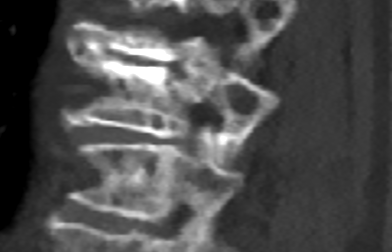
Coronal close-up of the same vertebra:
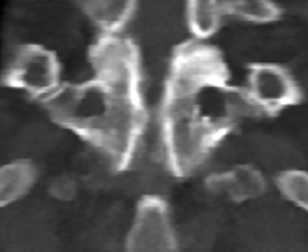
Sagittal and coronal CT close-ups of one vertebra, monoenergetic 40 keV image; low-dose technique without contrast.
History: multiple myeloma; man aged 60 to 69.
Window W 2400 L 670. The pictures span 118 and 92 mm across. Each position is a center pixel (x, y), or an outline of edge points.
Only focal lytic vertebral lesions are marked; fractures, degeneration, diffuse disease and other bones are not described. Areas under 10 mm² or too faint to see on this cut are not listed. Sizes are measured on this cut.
Region: thoracic spine.
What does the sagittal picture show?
| Finding | Size | Location |
|---|---|---|
| osteolytic lesion | 0.7 x 0.6 cm | center (244, 103) |
| osteolytic lesion | 0.7 x 0.5 cm | in 2 parts (size of the first), center (204, 179) and center (149, 167) |
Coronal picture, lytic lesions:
| Finding | Size | Location |
|---|---|---|
| osteolytic lesion | 0.7 x 0.6 cm | center (91, 105) |
| osteolytic lesion | 1.0 x 0.8 cm | center (211, 101) |
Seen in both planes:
Sagittal center (244, 103) matches coronal center (91, 105); AP 7 mm, transverse 7 mm, craniocaudal 6 mm.